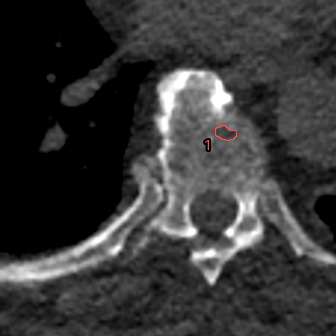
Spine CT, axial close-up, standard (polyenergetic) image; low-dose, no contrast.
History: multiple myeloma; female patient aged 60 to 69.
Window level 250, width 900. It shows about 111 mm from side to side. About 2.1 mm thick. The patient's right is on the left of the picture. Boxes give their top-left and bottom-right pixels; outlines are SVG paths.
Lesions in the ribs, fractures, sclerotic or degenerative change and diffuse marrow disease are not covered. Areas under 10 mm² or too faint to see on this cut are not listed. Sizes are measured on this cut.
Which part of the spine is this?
The slice lies in the thoracic spine.
The vertebra's cross-section is at x1=133 y1=68 x2=262 y2=253.
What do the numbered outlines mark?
1. Osteolytic lesion, 7 by 4 mm, at x1=216 y1=126 x2=235 y2=139.